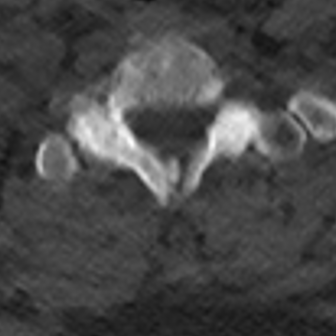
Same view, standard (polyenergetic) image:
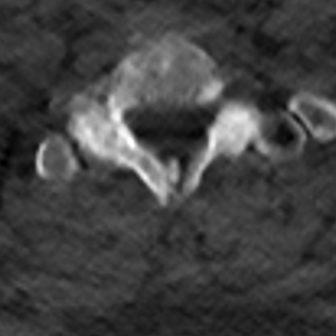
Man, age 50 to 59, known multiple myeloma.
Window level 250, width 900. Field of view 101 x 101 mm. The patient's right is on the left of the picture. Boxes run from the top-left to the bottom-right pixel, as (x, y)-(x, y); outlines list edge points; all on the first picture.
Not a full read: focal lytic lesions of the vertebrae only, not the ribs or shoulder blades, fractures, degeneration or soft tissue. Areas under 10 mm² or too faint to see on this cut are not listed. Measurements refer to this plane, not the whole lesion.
Top picture: transverse CT image centered on the spine, 120 keV virtual monoenergetic image; low-dose, no contrast.
Cervical and thoracic spine.
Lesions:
No lytic lesion was outlined on this cut.